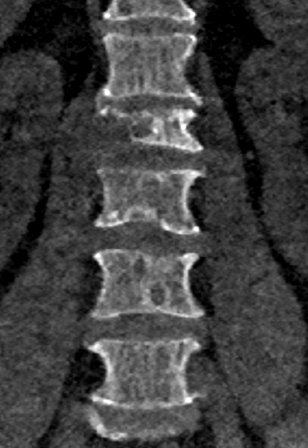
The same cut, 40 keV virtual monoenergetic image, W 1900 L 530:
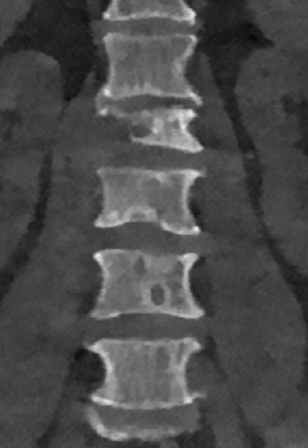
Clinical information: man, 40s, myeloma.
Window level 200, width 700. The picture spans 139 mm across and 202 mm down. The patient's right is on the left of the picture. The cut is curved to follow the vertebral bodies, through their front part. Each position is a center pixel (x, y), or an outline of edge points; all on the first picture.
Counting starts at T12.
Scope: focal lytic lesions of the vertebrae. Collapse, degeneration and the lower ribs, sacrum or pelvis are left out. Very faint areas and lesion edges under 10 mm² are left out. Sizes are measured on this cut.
First image: spine CT, coronal reformat, conventional reconstruction; low-dose technique without contrast.
Vertebrae in view: T12 to L5.
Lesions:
- Partly shown osteolytic lesion, at center (125, 7).
- 21 x 11 mm osteolytic lesion, at center (128, 127).
- 21 x 14 mm osteolytic lesion, outline (171, 176) (180, 176) (178, 182) (181, 188) (178, 198) (180, 205) (176, 211) (171, 207) (167, 207) (165, 213) (158, 216) (158, 209) (149, 206) (149, 203) (154, 200) (147, 197) (146, 194) (153, 194) (155, 190) (171, 188) (174, 183) (171, 181).
- 8 x 6 mm osteolytic lesion, at center (140, 267).
- 10 x 6 mm osteolytic lesion, at center (157, 294).
- 14 x 8 mm osteolytic lesion, in 2 parts (size of the first), center (174, 277) and center (177, 301).
- 7 x 5 mm osteolytic lesion, in 2 parts (size of the first), center (160, 354) and center (180, 351).